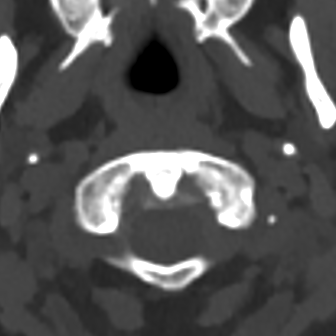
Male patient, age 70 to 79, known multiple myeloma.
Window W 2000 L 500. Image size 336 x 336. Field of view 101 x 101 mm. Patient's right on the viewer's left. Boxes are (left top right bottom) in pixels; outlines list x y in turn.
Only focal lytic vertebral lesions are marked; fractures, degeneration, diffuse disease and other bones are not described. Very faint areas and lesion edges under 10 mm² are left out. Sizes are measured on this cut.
Axial CT slice, enlarged on the vertebra, monoenergetic 40 keV image; low-dose, no contrast.
Levels in the slice: C1 and C2.
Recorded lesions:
No lytic lesion was outlined on this cut.